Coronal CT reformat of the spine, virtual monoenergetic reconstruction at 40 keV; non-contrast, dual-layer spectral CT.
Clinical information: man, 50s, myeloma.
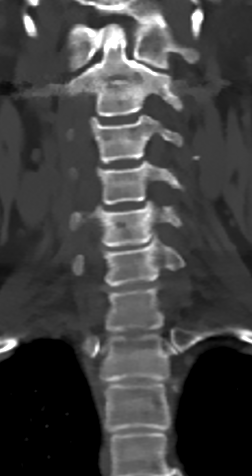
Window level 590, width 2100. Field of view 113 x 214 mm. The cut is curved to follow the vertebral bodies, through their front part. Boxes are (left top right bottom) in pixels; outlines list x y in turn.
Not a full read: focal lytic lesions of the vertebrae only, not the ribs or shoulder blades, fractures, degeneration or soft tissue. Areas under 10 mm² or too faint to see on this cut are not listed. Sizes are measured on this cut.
Vertebrae in view: C1 to T3.
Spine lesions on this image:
1.1 x 0.4 cm lytic lesion, at (104 75 127 84).
0.5 x 0.2 cm lytic lesion, at (115 222 125 227).
1.8 x 0.8 cm lytic lesion, outline (131 330 139 330 144 333 133 338 133 341 153 341 153 347 140 348 131 345 115 345 116 342 126 341 128 331).